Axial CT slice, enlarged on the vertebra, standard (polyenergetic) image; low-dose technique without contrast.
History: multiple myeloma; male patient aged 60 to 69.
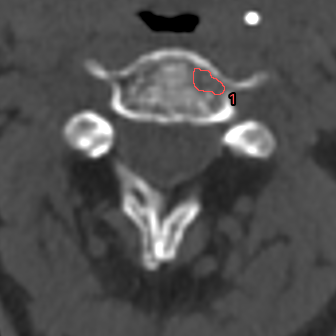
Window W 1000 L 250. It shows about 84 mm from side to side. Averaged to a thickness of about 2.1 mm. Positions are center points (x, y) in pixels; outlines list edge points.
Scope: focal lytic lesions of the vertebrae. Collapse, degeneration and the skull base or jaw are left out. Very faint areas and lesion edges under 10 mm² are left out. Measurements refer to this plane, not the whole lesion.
Cervical spine.
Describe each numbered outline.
1. Osteolytic lesion, 9 mm, at center (208, 81).